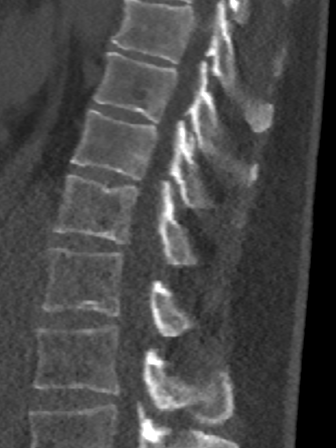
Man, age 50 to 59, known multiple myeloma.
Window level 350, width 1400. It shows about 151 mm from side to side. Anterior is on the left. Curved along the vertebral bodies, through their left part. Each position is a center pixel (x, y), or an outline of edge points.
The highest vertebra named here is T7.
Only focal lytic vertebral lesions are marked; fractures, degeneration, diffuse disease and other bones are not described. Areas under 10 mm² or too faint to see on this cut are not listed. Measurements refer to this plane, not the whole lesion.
Spine CT, sagittal reformat, standard (polyenergetic) image; low-dose, no contrast.
Vertebrae in view: T7 to L2.
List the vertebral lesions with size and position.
1.2 x 0.6 cm lytic lesion, at center (139, 94). 0.5 x 0.4 cm lytic lesion, at center (103, 222). Partly visible lytic lesion, at center (46, 444).
Summary: three lytic lesions.